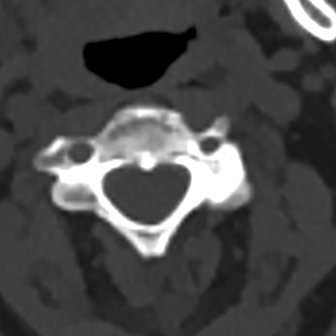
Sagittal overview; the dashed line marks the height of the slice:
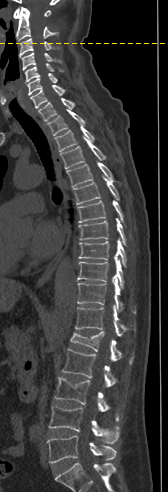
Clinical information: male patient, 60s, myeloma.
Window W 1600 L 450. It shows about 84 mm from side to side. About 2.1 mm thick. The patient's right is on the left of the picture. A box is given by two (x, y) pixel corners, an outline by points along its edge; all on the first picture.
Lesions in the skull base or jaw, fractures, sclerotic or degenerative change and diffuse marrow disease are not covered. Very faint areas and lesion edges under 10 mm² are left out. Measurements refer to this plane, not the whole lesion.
First image: axial CT slice, enlarged on the vertebra, monoenergetic 40 keV image; low-dose technique without contrast.
Level: C3.
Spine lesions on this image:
No focal lytic lesion is marked on this image.